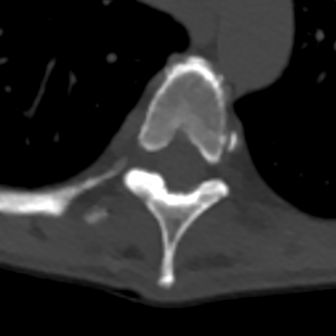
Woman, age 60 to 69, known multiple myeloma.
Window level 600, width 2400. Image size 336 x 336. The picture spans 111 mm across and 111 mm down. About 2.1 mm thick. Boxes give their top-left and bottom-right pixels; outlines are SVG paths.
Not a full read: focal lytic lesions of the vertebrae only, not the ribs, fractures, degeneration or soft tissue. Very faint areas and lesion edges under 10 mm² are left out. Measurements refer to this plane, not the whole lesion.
Axial CT of the spine, zoomed in, 40 keV virtual monoenergetic image; low-dose technique without contrast.
Thoracic spine.
Findings:
No lytic lesion is recorded on this cut.